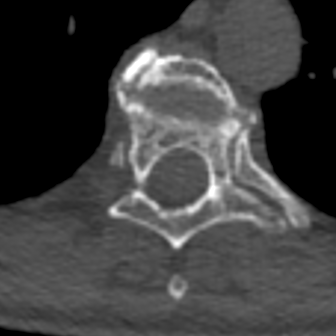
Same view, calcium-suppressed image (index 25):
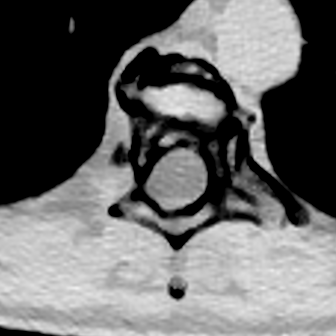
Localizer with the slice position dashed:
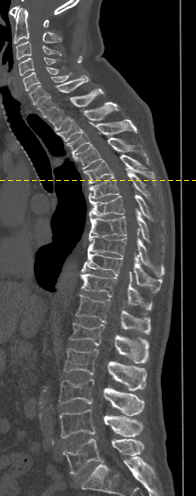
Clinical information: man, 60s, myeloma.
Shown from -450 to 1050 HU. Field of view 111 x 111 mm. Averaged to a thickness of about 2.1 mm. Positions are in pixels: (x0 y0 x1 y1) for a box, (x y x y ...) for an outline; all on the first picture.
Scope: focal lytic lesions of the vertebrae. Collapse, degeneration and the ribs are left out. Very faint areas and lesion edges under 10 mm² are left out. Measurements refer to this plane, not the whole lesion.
First image: transverse CT image centered on the spine, standard (polyenergetic) image; low-dose, no contrast.
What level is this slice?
The slice cuts parts of T5 and T6.
The vertebra's cross-section is at (108 91 285 247).
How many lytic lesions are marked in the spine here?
One osteolytic lesion.
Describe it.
- Osteolytic lesion, 6 by 3 mm, at (160 136 175 144).